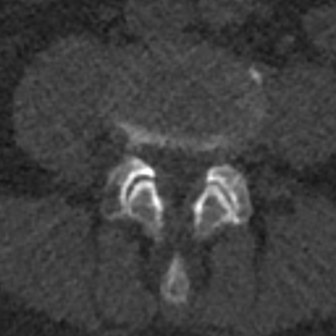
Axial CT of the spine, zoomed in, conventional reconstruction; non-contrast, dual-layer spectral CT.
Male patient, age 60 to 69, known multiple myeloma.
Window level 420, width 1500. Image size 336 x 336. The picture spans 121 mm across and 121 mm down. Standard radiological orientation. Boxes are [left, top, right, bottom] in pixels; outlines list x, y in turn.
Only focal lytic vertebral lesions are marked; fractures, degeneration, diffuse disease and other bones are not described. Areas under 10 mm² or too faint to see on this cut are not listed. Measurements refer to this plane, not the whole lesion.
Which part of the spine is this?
The slice lies in the lumbar spine.
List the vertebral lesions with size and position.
No lytic lesion is recorded on this cut.